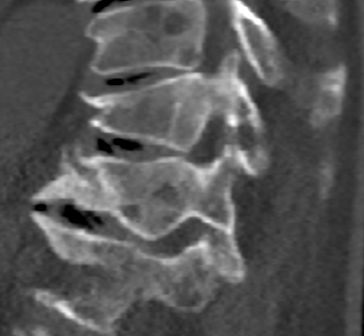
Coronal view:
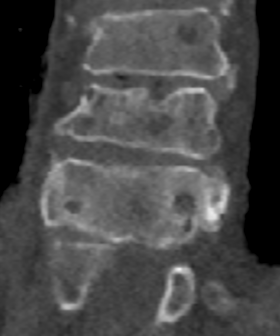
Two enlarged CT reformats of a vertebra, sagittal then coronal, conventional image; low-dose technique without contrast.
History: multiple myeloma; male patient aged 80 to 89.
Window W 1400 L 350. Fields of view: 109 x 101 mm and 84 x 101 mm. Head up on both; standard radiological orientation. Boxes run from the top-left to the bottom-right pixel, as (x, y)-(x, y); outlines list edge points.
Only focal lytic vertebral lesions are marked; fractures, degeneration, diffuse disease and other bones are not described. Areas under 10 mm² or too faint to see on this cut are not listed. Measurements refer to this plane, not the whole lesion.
Thoracic and lumbar spine.
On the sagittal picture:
- 0.5 x 0.4 cm focal lytic lesion, at (146, 5)-(158, 21).
- 0.8 x 0.6 cm focal lytic lesion, at (165, 13)-(188, 34).
- 0.5 x 0.3 cm focal lytic lesion, at (182, 49)-(196, 63).
- 0.5 x 0.3 cm focal lytic lesion, at (124, 205)-(139, 216).
- 0.7 x 0.6 cm focal lytic lesion, at (153, 183)-(175, 203).
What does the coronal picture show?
- 0.6 x 0.5 cm focal lytic lesion, at (178, 26)-(197, 43).
- 0.7 x 0.4 cm focal lytic lesion, at (152, 116)-(170, 135).
- 0.5 x 0.3 cm focal lytic lesion, at (64, 202)-(79, 213).
- 0.7 x 0.6 cm focal lytic lesion, at (175, 192)-(193, 211).
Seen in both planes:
The lesion at (165, 13)-(188, 34) (sagittal) is the one at (178, 26)-(197, 43) (coronal): 7 mm front to back, 6 mm side to side, 6 mm tall.
The lesion at (153, 183)-(175, 203) (sagittal) is the one at (175, 192)-(193, 211) (coronal): 7 mm front to back, 6 mm side to side, 6 mm tall.